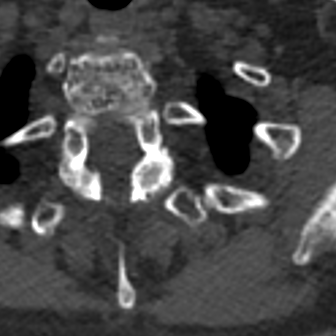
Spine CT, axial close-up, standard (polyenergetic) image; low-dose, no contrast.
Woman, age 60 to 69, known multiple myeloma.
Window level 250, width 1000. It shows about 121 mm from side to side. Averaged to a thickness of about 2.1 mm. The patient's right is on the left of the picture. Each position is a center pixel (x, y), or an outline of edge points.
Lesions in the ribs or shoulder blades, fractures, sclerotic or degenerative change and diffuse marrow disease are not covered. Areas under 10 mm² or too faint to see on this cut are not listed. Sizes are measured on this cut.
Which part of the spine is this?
Region: thoracic spine.
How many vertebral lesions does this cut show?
Two focal osteolytic lesions.
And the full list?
- 5 x 3 mm focal osteolytic lesion, at center (113, 67).
- 6 x 4 mm focal osteolytic lesion, at center (148, 131).